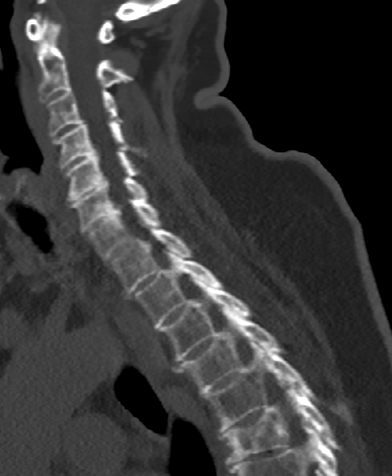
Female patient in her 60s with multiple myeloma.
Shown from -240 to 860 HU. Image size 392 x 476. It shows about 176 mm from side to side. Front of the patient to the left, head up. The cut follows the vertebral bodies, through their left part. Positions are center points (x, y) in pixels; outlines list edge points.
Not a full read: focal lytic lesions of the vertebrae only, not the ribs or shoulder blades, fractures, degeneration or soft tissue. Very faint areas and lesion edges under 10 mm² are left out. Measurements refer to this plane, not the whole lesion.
Spine CT, sagittal reformat, virtual monoenergetic reconstruction at 80 keV; non-contrast, dual-layer spectral CT.
Levels shown: C1 to T7.
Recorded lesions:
- 4 mm focal osteolytic lesion, at center (49, 64).
- 12 mm focal osteolytic lesion, at center (152, 303).
- 14 mm focal osteolytic lesion, outline (187, 320) (190, 320) (204, 334) (202, 336) (194, 336) (190, 340) (188, 347) (181, 350) (178, 343) (180, 337) (176, 332) (180, 326) (186, 324).
- 11 mm focal osteolytic lesion, at center (211, 367).
- 8 mm focal osteolytic lesion, at center (226, 400).
- 5 mm focal osteolytic lesion, at center (250, 377).
- 10 mm focal osteolytic lesion, in 2 parts (size of the first), center (266, 435) and center (246, 444).
- Partly shown focal osteolytic lesion, at center (283, 469).